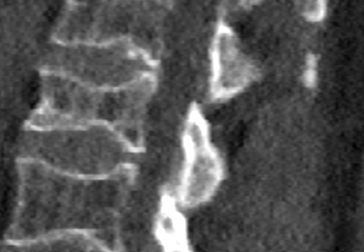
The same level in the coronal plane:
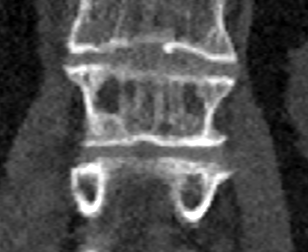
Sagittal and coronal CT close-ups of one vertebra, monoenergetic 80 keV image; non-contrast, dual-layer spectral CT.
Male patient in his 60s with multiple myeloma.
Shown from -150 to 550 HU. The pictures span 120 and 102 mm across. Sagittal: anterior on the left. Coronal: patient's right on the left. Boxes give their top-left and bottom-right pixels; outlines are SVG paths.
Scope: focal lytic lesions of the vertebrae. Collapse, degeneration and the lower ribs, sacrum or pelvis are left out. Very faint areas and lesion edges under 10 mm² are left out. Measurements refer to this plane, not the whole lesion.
Region: thoracic and lumbar spine.
Centered on L1. Also in view: T11, T12 and L2.
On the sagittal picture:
- Partly shown lytic lesion, outline M79 0H98L92 13L94 20L86 31L81 30V21L78 18V8L83 4Z.
- 8 x 5 mm lytic lesion, in 2 parts (size of the first), outline M108 95L115 99V109L112 119H103L99 116V109Z and x1=57 y1=96 x2=68 y2=108.
- 5 x 4 mm lytic lesion, at x1=125 y1=129 x2=136 y2=140.
- 13 x 6 mm lytic lesion, in 2 parts (size of the first), outline M28 195L41 204L33 220L34 234L26 233L22 225L24 222L22 213L27 206Z and outline M96 184L108 193L104 196L106 204L88 206L87 202L93 197V186Z.
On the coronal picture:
Partly shown lytic lesion, outline M116 0L120 1L115 3L117 8L112 13L115 17V27L109 39L96 45L91 42L80 43L77 34L80 26L89 20V11L94 6H105Z.
14 x 10 mm lytic lesion, outline M110 76H114L120 86L131 81L136 90L131 98L123 88L121 90L118 94V109L115 112H110L97 104L98 91Z.
5 x 4 mm lytic lesion, at x1=157 y1=121 x2=171 y2=134.
10 x 6 mm lytic lesion, outline M189 86L194 88L195 95L204 105V110L200 114L187 112L184 108V93Z.
10 x 6 mm lytic lesion, outline M189 176H195L199 186L192 189L198 198L194 205H188L181 197V193L189 189Z.
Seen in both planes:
The lesion at x1=125 y1=129 x2=136 y2=140 (sagittal) is the one at x1=157 y1=121 x2=171 y2=134 (coronal): 4 mm front to back, 5 mm side to side, 4 mm tall.